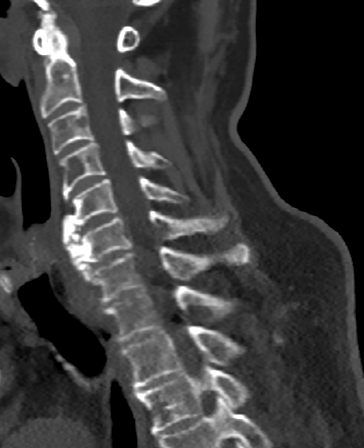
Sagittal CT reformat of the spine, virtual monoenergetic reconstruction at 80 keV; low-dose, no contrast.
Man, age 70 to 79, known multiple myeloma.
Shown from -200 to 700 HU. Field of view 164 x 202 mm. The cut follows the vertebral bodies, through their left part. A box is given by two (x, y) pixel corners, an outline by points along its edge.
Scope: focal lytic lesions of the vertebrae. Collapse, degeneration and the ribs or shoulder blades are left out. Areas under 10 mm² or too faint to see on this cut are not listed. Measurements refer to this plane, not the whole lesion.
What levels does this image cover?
The image shows C1 to T4.
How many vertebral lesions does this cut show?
Seven focal lytic lesions.
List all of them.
4 x 3 mm focal lytic lesion, at (59, 119)-(65, 127).
5 x 4 mm focal lytic lesion, at (79, 117)-(88, 126).
12 x 8 mm focal lytic lesion, at (68, 157)-(84, 183).
5 x 3 mm focal lytic lesion, at (157, 221)-(165, 229).
12 x 6 mm focal lytic lesion, at (153, 397)-(169, 421).
5 x 4 mm focal lytic lesion, at (185, 395)-(193, 403).
Partly shown focal lytic lesion, at (165, 438)-(190, 447).